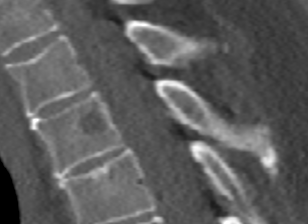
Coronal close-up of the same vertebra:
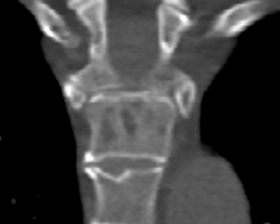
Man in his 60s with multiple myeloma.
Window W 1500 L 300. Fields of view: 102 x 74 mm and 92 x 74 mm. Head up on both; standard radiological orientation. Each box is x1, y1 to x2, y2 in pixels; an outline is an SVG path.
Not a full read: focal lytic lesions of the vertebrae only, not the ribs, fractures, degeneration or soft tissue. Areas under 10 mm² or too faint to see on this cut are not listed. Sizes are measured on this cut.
Spine CT, one level in sagittal and coronal reformats, conventional reconstruction; low-dose, no contrast.
Thoracic spine.
Centered on T4. Also in view: T2, T3 and T5.
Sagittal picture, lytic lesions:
Osteolytic lesion, 9 by 7 mm, at x1=80 y1=112 x2=105 y2=134.
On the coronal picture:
Osteolytic lesion, 8 by 4 mm, at x1=100 y1=119 x2=114 y2=143. 9 by 4 mm osteolytic lesion, at x1=121 y1=110 x2=137 y2=136.
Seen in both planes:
The lesion at x1=80 y1=112 x2=105 y2=134 (sagittal) is the one at x1=121 y1=110 x2=137 y2=136 (coronal): 8 mm front to back, 5 mm side to side, 9 mm tall.